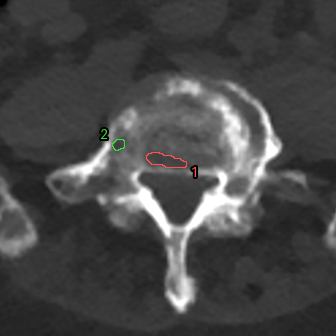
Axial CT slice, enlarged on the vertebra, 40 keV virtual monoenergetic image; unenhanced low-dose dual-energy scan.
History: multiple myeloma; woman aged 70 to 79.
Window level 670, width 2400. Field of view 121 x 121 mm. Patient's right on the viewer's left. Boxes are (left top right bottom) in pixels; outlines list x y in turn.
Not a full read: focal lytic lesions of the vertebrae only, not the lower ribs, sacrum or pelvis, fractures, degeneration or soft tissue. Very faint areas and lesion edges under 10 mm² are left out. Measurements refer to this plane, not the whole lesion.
Lumbar spine.
The slice cuts parts of L4 and L5.
L5 lies at (48 110 308 310).
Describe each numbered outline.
1. Focal lytic lesion, 14 mm, at (147 153 185 166).
2. Focal lytic lesion, 4 mm, at (113 140 123 149).